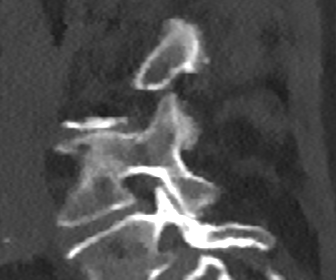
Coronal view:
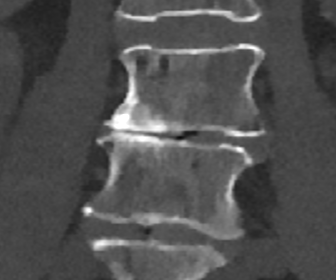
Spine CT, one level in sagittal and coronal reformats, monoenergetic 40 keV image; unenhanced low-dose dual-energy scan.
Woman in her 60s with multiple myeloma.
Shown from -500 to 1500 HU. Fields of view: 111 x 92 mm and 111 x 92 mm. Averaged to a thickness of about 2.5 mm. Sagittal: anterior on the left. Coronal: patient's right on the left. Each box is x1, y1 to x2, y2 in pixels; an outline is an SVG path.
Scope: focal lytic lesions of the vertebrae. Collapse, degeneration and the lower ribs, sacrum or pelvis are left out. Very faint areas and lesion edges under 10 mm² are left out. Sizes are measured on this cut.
The pictures show the lumbar spine.
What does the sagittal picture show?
4 x 3 mm osteolytic lesion, at x1=78 y1=144 x2=89 y2=154.
6 x 4 mm osteolytic lesion, at x1=108 y1=242 x2=125 y2=258.
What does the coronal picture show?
- 7 x 4 mm osteolytic lesion, at x1=136 y1=54 x2=148 y2=75.
- 9 x 4 mm osteolytic lesion, at x1=152 y1=57 x2=168 y2=83.